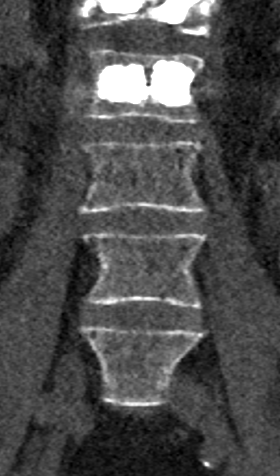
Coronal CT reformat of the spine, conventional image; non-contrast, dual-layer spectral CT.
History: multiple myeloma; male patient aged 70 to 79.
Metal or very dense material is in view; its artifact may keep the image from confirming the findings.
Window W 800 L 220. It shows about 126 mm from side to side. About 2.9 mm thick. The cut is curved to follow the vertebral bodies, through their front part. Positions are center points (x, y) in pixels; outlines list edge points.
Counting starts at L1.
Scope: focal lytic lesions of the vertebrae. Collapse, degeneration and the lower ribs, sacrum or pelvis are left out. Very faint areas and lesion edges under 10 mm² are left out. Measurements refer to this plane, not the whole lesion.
The image shows L1 to L5.
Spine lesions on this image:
No lytic lesion was outlined on this cut.